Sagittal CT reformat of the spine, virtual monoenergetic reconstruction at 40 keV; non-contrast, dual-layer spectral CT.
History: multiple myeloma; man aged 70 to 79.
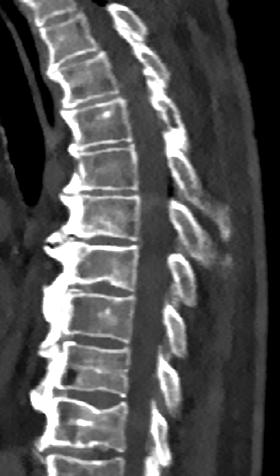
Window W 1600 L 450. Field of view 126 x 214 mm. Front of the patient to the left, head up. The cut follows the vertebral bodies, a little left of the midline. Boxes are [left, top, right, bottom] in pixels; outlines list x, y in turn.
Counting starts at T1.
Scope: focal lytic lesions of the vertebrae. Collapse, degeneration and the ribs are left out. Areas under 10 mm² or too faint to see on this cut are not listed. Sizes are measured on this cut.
The image shows T1 to T11.
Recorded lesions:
- Focal lytic lesion, 8 mm, at [76, 21, 84, 37].
- Focal lytic lesion, 16 mm, outline [76, 351, 83, 363, 77, 363, 71, 366, 76, 373, 75, 380, 71, 384, 63, 384, 63, 378, 67, 375, 67, 363, 70, 356].
- Focal lytic lesion, 18 mm, at [59, 402, 76, 440].
- Focal lytic lesion, partly visible, at [77, 469, 88, 475].